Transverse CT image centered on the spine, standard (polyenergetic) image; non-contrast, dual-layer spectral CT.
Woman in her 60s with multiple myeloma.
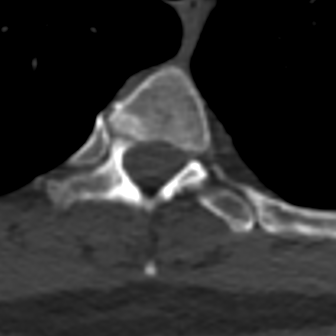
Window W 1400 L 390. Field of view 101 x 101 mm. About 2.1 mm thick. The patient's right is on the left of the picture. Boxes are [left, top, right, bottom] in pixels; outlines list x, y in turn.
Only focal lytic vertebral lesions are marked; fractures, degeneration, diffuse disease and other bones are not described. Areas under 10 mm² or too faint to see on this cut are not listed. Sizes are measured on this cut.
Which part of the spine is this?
Region: thoracic spine.
Levels in the slice: T3 and T4.
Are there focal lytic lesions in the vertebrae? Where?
No lytic lesion was outlined on this cut.